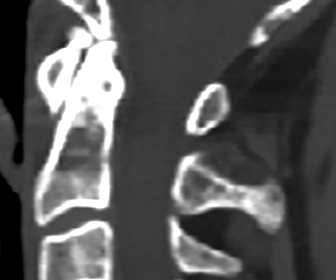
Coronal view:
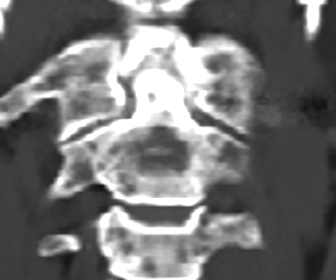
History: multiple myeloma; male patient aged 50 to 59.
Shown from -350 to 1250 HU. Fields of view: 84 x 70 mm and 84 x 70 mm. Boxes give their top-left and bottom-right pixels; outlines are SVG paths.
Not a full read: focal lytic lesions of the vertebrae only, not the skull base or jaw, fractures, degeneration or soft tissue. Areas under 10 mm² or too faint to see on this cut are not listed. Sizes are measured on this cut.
Spine CT, one level in sagittal and coronal reformats, 40 keV virtual monoenergetic image; non-contrast, dual-layer spectral CT.
The pictures show the cervical spine.
Centered on C2. Also in view: C1 and C3.
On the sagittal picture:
Focal osteolytic lesion, 1.3 x 1.1 cm, at x1=57 y1=128 x2=100 y2=171.
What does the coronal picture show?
Focal osteolytic lesion, 0.5 x 0.4 cm, at x1=74 y1=161 x2=92 y2=178. Focal osteolytic lesion, 1.6 x 1.1 cm, at x1=129 y1=127 x2=190 y2=171. 0.6 x 0.2 cm focal osteolytic lesion, at x1=217 y1=158 x2=240 y2=169.
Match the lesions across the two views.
The lesion at x1=57 y1=128 x2=100 y2=171 (sagittal) is the one at x1=129 y1=127 x2=190 y2=171 (coronal): 11 mm front to back, 15 mm side to side, 11 mm tall.